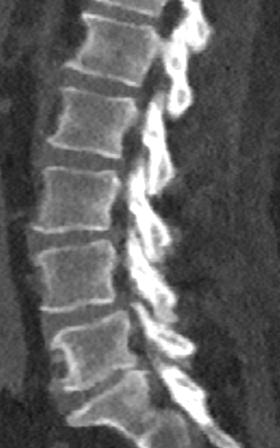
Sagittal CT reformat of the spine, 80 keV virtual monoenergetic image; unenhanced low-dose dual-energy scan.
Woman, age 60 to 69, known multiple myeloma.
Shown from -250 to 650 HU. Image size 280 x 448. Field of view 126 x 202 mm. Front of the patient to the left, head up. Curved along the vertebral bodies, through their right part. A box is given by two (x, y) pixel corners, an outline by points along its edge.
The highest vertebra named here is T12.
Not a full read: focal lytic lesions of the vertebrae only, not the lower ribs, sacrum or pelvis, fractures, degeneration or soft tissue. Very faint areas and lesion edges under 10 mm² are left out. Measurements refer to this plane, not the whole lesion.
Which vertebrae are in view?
The image shows T12 to L5.
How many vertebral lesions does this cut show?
One lytic lesion.
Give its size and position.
Lytic lesion, 5 x 3 mm, at (73, 261)-(80, 269).